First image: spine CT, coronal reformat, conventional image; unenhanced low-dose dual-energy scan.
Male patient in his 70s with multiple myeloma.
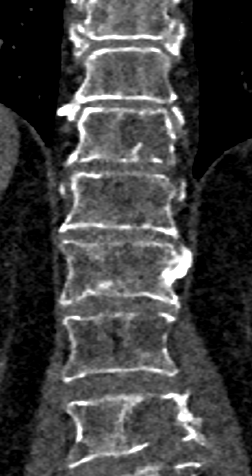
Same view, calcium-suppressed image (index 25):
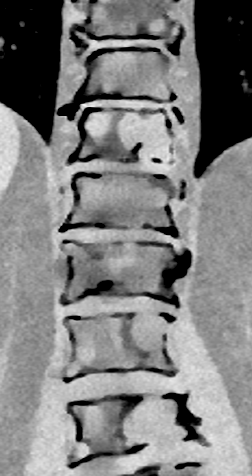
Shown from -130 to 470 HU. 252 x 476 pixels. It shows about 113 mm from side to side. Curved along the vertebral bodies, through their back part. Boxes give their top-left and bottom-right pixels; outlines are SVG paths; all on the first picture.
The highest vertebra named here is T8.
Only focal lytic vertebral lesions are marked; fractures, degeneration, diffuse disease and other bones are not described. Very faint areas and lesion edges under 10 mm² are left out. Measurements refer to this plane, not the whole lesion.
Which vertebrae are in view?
Vertebrae in view: T8 to L3.
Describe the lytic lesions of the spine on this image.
8 x 7 mm osteolytic lesion, at x1=91 y1=8 x2=107 y2=22.
6 x 3 mm osteolytic lesion, at x1=150 y1=24 x2=163 y2=31.
12 x 5 mm osteolytic lesion, at x1=104 y1=66 x2=114 y2=93.
11 x 10 mm osteolytic lesion, outline M91 115L107 116L105 122L107 128L102 134L96 137L89 132L85 125L91 121Z.
29 x 22 mm osteolytic lesion, outline M157 113L163 114L164 128L168 135L170 158L166 161L152 154L145 159L140 158L139 150L143 143L137 142L130 149H126L121 143L119 133L118 122L125 116L136 114L142 121H146Z.
6 x 3 mm osteolytic lesion, at x1=85 y1=183 x2=92 y2=194.
9 x 7 mm osteolytic lesion, in 2 parts (size of the first), x1=76 y1=345 x2=94 y2=364 and x1=81 y1=331 x2=92 y2=339.
5 x 3 mm osteolytic lesion, at x1=113 y1=319 x2=120 y2=328.
16 x 14 mm osteolytic lesion, outline M149 319H158L159 324L166 326L159 336V346L153 349L144 348L140 345L132 332V329L135 327L133 322L146 321Z.
14 x 8 mm osteolytic lesion, in 2 parts (size of the first), outline M87 406H96L103 412L99 421V433L97 435H84L82 433L86 420L84 415L87 411Z and x1=78 y1=443 x2=88 y2=456.
28 x 20 mm osteolytic lesion, outline M149 398L168 399L175 403L173 423L184 430L185 434L182 437L163 435L148 442L137 443L132 440L128 444V435L123 426L130 420L134 408Z.
Partly shown osteolytic lesion, at x1=158 y1=467 x2=189 y2=475.